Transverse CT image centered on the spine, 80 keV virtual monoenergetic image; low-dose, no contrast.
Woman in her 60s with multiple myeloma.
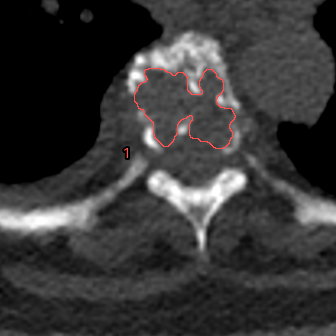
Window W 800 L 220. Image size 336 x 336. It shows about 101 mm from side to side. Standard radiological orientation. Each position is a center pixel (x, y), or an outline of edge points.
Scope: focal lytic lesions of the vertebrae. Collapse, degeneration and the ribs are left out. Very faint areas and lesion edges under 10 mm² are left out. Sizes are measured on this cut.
Region: thoracic spine.
Level: T5.
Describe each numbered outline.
1. 33 x 24 mm focal osteolytic lesion, outline (149, 69) (172, 76) (182, 73) (191, 95) (203, 93) (200, 81) (211, 70) (222, 82) (215, 102) (220, 108) (230, 109) (234, 116) (228, 124) (228, 142) (216, 147) (191, 136) (193, 116) (189, 114) (177, 122) (172, 140) (164, 145) (155, 136) (154, 122) (135, 100) (139, 86) (148, 79) (145, 71).